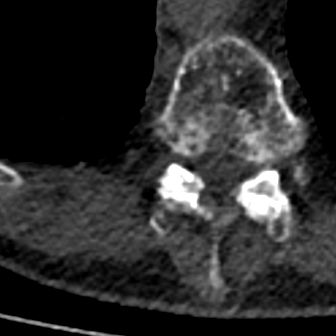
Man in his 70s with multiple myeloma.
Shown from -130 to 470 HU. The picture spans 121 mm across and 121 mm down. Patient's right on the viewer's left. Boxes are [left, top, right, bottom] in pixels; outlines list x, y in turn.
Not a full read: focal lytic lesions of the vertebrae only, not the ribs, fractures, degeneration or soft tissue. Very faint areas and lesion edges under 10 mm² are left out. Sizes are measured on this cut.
Transverse CT image centered on the spine, standard (polyenergetic) image; low-dose technique without contrast.
The slice lies in the thoracic spine.
Vertebra: [156, 36, 301, 219].
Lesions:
8 by 6 mm lytic lesion, at [180, 71, 195, 92].
23 by 17 mm lytic lesion, outline [252, 63, 263, 70, 263, 80, 268, 85, 266, 101, 256, 110, 258, 114, 256, 119, 248, 108, 238, 108, 224, 102, 223, 98, 229, 88, 229, 75, 219, 67, 223, 64, 230, 66, 238, 76]; about -40 HU inside.